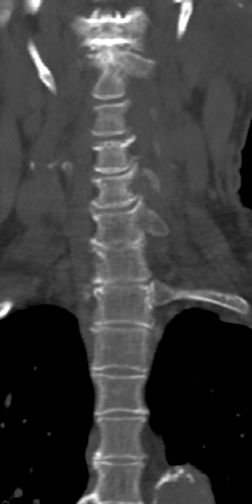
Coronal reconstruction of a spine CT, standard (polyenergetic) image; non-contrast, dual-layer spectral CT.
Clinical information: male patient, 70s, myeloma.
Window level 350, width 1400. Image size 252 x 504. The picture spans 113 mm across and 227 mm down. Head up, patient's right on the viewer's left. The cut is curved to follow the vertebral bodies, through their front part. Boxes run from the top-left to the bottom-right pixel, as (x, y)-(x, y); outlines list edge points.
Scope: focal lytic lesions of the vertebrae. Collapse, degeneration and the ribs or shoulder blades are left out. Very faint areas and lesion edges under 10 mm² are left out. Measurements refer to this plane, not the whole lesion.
The image shows C1 to T5.
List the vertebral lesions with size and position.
No lytic lesion was outlined on this cut.